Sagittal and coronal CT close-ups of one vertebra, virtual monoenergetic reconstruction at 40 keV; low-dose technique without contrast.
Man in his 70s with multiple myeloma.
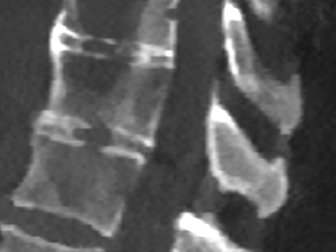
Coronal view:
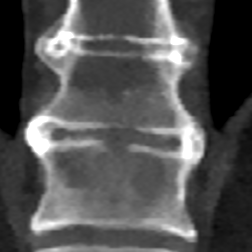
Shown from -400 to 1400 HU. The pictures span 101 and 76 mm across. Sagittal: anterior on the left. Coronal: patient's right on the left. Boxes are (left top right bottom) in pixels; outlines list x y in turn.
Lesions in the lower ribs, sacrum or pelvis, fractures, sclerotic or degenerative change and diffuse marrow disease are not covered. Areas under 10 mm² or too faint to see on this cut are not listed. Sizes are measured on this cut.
Thoracic and lumbar spine.
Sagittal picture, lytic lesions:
- Partly shown lytic lesion, outline (76 0 146 0 140 5 136 29 129 39 95 37 86 33 76 20 79 16).
- 1.9 x 1.4 cm lytic lesion, outline (73 56 120 58 124 59 127 65 110 90 103 95 93 93 94 102 91 102 87 91 73 89 63 71 63 64).
- 1.0 x 0.7 cm lytic lesion, outline (154 68 172 72 168 91 144 88 151 83 150 70).
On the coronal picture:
- Partly shown lytic lesion, outline (80 0 150 0 153 16 151 35 91 35 84 30 86 21 80 13).
- 2.7 x 1.4 cm lytic lesion, outline (82 56 140 57 155 69 157 82 125 88 120 94 121 102 114 101 102 88 97 91 78 89 68 83 74 65).
- 1.4 x 0.8 cm lytic lesion, outline (73 151 82 153 82 156 73 158 70 162 88 166 95 177 88 187 68 185 67 170 60 168 55 161 55 153).
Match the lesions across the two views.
Sagittal (63 56 127 102) matches coronal (68 56 157 102); AP 19 mm, transverse 27 mm, craniocaudal 14 mm.